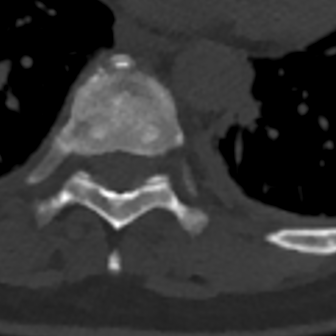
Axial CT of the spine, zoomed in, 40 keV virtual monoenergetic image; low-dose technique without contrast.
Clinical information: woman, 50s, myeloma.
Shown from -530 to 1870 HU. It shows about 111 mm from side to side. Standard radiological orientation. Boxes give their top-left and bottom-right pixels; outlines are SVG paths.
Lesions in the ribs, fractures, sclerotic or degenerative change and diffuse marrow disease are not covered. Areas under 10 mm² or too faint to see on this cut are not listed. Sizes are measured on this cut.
Region: thoracic spine.
Vertebra: x1=35 y1=57 x2=207 y2=232.
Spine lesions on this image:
No focal lytic lesion is marked on this image.